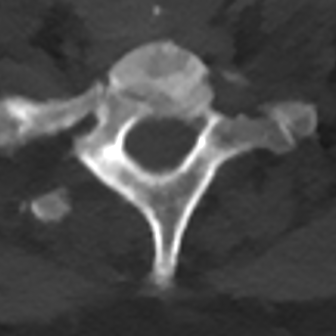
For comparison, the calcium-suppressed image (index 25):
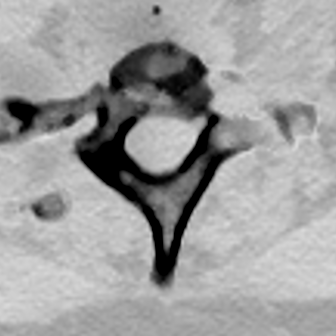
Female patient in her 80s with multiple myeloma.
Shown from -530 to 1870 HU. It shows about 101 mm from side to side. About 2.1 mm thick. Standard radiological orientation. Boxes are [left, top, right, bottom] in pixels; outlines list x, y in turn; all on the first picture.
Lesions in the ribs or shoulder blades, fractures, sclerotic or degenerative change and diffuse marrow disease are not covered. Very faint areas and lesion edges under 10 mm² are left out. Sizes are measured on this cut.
First image: transverse CT image centered on the spine, 40 keV virtual monoenergetic image; non-contrast, dual-layer spectral CT.
Cervical and thoracic spine.
The slice cuts parts of C7, T1 and T2.
Lesions:
No focal lytic lesion is marked on this image.